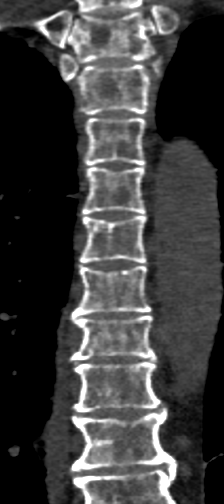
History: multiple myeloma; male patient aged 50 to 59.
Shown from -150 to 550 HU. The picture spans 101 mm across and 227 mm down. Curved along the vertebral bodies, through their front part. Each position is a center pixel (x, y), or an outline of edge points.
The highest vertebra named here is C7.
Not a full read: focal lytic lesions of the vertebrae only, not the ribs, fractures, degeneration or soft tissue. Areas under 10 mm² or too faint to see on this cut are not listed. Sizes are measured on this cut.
Coronal CT reformat of the spine, standard (polyenergetic) image; low-dose technique without contrast.
Vertebrae in view: C7 to T10.
Findings:
11 mm osteolytic lesion, in 2 parts (size of the first), outline (92, 25) (109, 27) (109, 37) (107, 42) (101, 47) (94, 46) (91, 41) and center (136, 44); mean about 30 HU. Osteolytic lesion, 22 mm, in 2 parts (size of the first), outline (133, 71) (137, 71) (141, 78) (141, 83) (137, 87) (140, 89) (140, 102) (132, 100) (133, 96) (124, 90) (127, 87) (124, 84) (125, 81) (123, 79) (115, 81) (117, 91) (111, 98) (101, 95) (98, 91) (96, 86) (100, 81) (100, 74) (102, 72) (111, 72) (113, 75) (112, 77) (114, 78) (116, 75) (130, 75) and center (86, 98); mean about 80 HU. 24 mm osteolytic lesion, in 2 parts (size of the first), outline (134, 122) (137, 123) (138, 127) (133, 145) (137, 150) (137, 155) (135, 157) (117, 155) (117, 145) (115, 143) (113, 143) (108, 150) (109, 156) (95, 155) (96, 149) (100, 148) (103, 144) (101, 141) (106, 143) (112, 143) (114, 140) (128, 141) (131, 137) (129, 127) and center (106, 130); mean about 80 HU. Osteolytic lesion, 16 mm, outline (101, 186) (104, 186) (109, 194) (114, 193) (120, 186) (123, 186) (129, 192) (130, 197) (126, 204) (115, 204) (111, 202) (100, 206) (96, 199) (96, 190); mean about 70 HU. 23 mm osteolytic lesion, outline (134, 222) (137, 223) (135, 228) (135, 235) (137, 238) (133, 243) (132, 253) (106, 252) (105, 254) (100, 254) (94, 248) (93, 240) (97, 233) (102, 232) (105, 238) (105, 245) (103, 248) (107, 251) (113, 250) (114, 239) (111, 233) (112, 230) (116, 226) (124, 226); mean about 80 HU. 7 mm osteolytic lesion, at center (92, 283). Osteolytic lesion, 6 mm, at center (94, 328). Osteolytic lesion, 10 mm, at center (130, 338). 29 mm osteolytic lesion, in 2 parts (size of the first), outline (122, 364) (128, 364) (128, 377) (126, 380) (131, 385) (136, 386) (140, 382) (143, 382) (144, 388) (141, 394) (145, 400) (144, 403) (134, 403) (122, 399) (120, 397) (121, 391) (113, 389) (108, 381) (87, 381) (87, 374) (92, 368) (102, 368) (107, 372) (113, 372) (120, 368) and center (93, 396); mean about 80 HU. Osteolytic lesion, 21 mm, outline (139, 424) (149, 430) (146, 433) (149, 437) (143, 436) (139, 438) (141, 446) (147, 448) (147, 451) (143, 453) (143, 456) (140, 459) (134, 459) (133, 451) (128, 449) (124, 454) (123, 459) (120, 461) (114, 460) (113, 456) (115, 450) (113, 444) (122, 438) (121, 429) (125, 427) (134, 428); mean about 70 HU. Partly shown osteolytic lesion, outline (117, 480) (135, 480) (144, 486) (139, 495) (131, 496) (133, 503) (121, 503) (117, 500) (120, 497) (119, 494) (114, 494) (111, 498) (111, 503) (106, 503) (100, 498) (98, 491) (89, 486) (90, 482) (113, 482); mean about 60 HU.
Total: eleven osteolytic lesions.